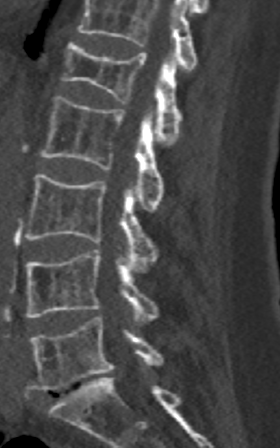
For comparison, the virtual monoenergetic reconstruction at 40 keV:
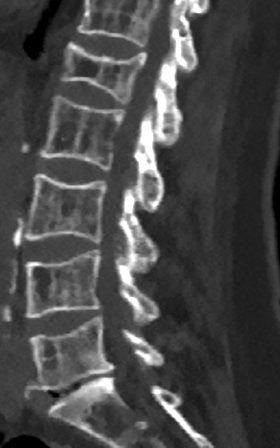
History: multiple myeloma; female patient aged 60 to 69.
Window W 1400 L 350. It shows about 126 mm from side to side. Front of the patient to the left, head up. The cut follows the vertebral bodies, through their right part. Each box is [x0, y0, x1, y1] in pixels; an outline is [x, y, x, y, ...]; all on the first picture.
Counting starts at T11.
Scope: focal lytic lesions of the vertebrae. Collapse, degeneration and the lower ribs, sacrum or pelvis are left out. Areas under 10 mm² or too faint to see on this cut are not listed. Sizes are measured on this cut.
First image: spine CT, sagittal reformat, conventional reconstruction; low-dose technique without contrast.
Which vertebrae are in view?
The image shows T11 to L5.
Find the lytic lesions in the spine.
Lytic lesion, partly visible, seen as 3 separate areas, [118, 0, 136, 31], [92, 11, 113, 30] and [96, 0, 104, 6].
Lytic lesion, 1.2 x 0.9 cm, seen as 2 separate areas, of which the first was measured, [74, 56, 99, 76] and [105, 65, 119, 80].
Lytic lesion, 2.0 x 0.9 cm, seen as 4 separate areas, of which the first was measured, [53, 110, 80, 149], outline [90, 114, 98, 114, 102, 119, 98, 124, 91, 128, 91, 135, 89, 138, 91, 142, 82, 150, 83, 145, 81, 143, 81, 137, 83, 131, 87, 128, 87, 120], [103, 115, 115, 138] and [98, 145, 108, 157].
Lytic lesion, 1.2 x 0.6 cm, seen as 2 separate areas, of which the first was measured, [61, 190, 73, 216] and [38, 206, 47, 215].
Lytic lesion, 1.8 x 0.8 cm, seen as 2 separate areas, of which the first was measured, [33, 267, 51, 304] and [55, 270, 67, 280].
Lytic lesion, 0.8 x 0.5 cm, seen as 2 separate areas, of which the first was measured, [44, 341, 55, 357] and [44, 358, 56, 372].